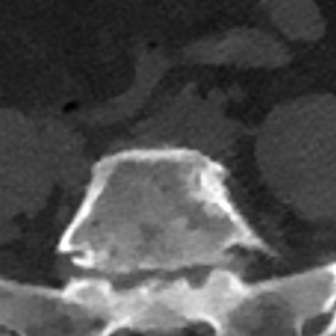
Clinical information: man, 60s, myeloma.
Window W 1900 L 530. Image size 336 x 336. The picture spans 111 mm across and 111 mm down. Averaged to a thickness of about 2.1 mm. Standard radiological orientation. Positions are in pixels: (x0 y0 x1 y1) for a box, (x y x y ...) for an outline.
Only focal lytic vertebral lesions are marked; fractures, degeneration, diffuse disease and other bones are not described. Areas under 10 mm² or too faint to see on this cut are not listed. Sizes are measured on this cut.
Spine CT, axial close-up, monoenergetic 40 keV image; low-dose technique without contrast.
The slice lies in the lumbar spine.
Vertebra: (59 148 265 270).
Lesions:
No lytic lesion is recorded on this cut.